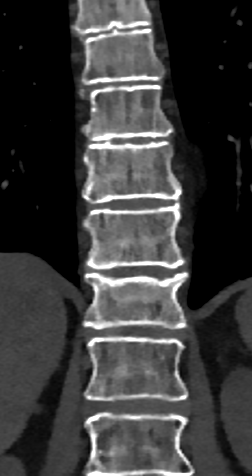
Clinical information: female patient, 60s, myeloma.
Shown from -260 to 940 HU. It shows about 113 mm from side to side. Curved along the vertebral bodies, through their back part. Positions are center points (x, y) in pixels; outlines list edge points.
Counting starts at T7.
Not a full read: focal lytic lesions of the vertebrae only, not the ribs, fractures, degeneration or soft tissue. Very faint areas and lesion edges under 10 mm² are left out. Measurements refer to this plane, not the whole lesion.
Coronal CT reformat of the spine, virtual monoenergetic reconstruction at 40 keV; unenhanced low-dose dual-energy scan.
Vertebrae in view: T7 to L2.
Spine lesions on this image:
6 by 4 mm osteolytic lesion, at center (110, 70).
13 by 6 mm osteolytic lesion, at center (104, 106).
8 by 6 mm osteolytic lesion, at center (147, 99).
20 by 8 mm osteolytic lesion, outline (158, 152) (161, 153) (166, 161) (165, 167) (168, 174) (165, 180) (170, 190) (173, 192) (172, 194) (167, 194) (164, 190) (155, 188) (164, 183) (164, 178) (162, 176) (156, 175) (154, 172) (150, 171) (155, 168) (154, 162) (158, 158) (156, 156) (156, 153).
11 by 7 mm osteolytic lesion, at center (105, 363).
10 by 4 mm osteolytic lesion, at center (170, 367).
4 by 2 mm osteolytic lesion, at center (171, 390).
16 by 10 mm osteolytic lesion, outline (114, 424) (120, 426) (117, 430) (120, 434) (112, 435) (109, 438) (105, 446) (109, 448) (107, 452) (102, 450) (96, 452) (97, 438) (99, 436) (98, 430) (108, 429).
5 by 4 mm osteolytic lesion, at center (103, 460).